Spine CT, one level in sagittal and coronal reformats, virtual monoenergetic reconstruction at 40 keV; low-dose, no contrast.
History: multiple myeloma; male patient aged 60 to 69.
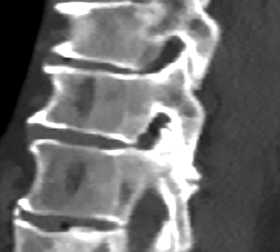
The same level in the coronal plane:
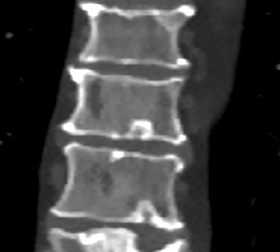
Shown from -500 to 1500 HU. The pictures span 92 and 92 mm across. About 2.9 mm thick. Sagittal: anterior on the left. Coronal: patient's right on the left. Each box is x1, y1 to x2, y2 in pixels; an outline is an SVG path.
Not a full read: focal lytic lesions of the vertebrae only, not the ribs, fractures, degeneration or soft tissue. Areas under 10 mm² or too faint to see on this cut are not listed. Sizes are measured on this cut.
Thoracic spine.
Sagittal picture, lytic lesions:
1.3 x 0.6 cm osteolytic lesion, at x1=75 y1=78 x2=94 y2=116. Osteolytic lesion, 1.2 x 0.7 cm, at x1=66 y1=161 x2=86 y2=194. Osteolytic lesion, 0.7 x 0.3 cm, at x1=122 y1=182 x2=130 y2=202.
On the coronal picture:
1.3 x 0.4 cm osteolytic lesion, at x1=88 y1=80 x2=102 y2=118. Osteolytic lesion, 0.5 x 0.3 cm, in 2 parts (size of the first), x1=103 y1=171 x2=111 y2=185 and x1=91 y1=163 x2=99 y2=180.
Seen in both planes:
The lesion at x1=75 y1=78 x2=94 y2=116 (sagittal) is the one at x1=88 y1=80 x2=102 y2=118 (coronal): 6 mm front to back, 5 mm side to side, 13 mm tall.